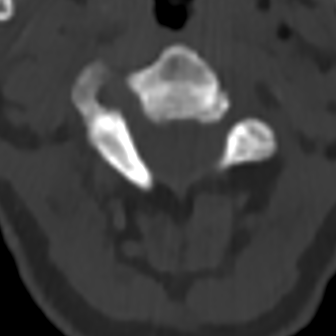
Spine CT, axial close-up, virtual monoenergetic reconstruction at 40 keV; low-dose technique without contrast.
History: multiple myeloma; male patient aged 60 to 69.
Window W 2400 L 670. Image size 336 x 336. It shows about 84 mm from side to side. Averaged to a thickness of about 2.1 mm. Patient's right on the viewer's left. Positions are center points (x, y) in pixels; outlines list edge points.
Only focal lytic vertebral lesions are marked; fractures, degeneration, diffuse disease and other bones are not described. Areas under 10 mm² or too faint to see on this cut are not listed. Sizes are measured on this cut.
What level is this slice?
The slice cuts parts of C2 and C3.
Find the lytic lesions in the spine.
No lytic lesion is recorded on this cut.